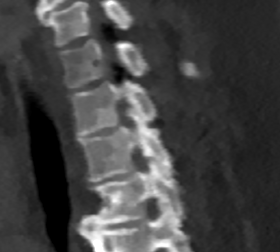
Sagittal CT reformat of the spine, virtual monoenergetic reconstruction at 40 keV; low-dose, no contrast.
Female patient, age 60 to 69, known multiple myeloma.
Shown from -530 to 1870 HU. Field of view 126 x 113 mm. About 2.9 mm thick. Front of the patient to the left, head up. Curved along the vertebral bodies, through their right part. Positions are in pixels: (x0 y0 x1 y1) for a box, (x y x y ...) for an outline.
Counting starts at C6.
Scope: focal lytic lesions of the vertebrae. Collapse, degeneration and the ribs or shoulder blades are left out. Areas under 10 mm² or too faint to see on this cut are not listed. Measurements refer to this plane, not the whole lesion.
Levels shown: C6 to T5.
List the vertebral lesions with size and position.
No lytic lesion is recorded on this cut.